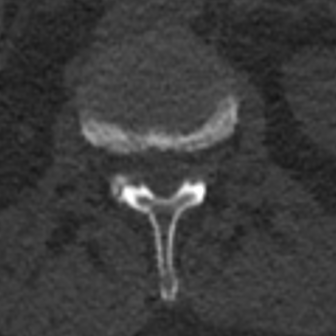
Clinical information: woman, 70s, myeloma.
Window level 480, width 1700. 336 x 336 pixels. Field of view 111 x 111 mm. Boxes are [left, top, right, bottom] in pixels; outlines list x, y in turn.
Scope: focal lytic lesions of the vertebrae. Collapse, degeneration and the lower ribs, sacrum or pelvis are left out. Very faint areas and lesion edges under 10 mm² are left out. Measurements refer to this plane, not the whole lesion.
Spine CT, axial close-up, conventional reconstruction; unenhanced low-dose dual-energy scan.
The slice lies in the lumbar spine.
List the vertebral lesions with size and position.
No focal lytic lesion is marked on this image.